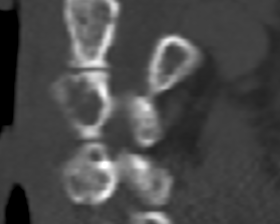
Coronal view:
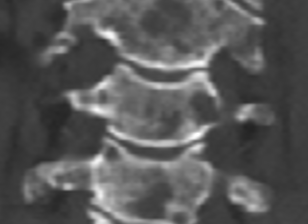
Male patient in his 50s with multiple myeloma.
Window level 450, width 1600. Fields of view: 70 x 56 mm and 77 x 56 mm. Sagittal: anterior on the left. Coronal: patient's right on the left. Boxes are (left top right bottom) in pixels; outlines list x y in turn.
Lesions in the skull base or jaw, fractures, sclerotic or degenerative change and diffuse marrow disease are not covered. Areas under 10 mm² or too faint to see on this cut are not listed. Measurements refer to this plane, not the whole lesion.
Two enlarged CT reformats of a vertebra, sagittal then coronal, conventional reconstruction; low-dose, no contrast.
Cervical spine.
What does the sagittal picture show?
Osteolytic lesion, 12 x 7 mm, at (67 81 101 123).
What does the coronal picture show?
Osteolytic lesion, 6 x 2 mm, at (115 25 134 42). Partly shown osteolytic lesion, at (140 0 188 52). 8 x 6 mm osteolytic lesion, at (189 94 219 122). Osteolytic lesion, 10 x 6 mm, at (138 183 170 218).
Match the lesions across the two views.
The lesion at (67 81 101 123) (sagittal) is the one at (189 94 219 122) (coronal): 9 mm front to back, 8 mm side to side, 11 mm tall.